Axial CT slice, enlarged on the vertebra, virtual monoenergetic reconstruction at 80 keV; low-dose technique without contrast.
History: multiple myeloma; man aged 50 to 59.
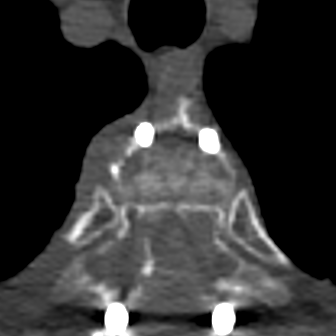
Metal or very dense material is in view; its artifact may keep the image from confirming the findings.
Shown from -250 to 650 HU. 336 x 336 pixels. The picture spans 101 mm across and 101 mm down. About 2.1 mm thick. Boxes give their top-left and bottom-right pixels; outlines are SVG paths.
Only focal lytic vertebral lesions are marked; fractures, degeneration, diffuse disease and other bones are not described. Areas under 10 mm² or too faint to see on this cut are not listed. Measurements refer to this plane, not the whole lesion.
Thoracic spine.
Spine lesions on this image:
9 mm focal osteolytic lesion, at x1=126 y1=151 x2=142 y2=180.
Summary: one focal osteolytic lesion.